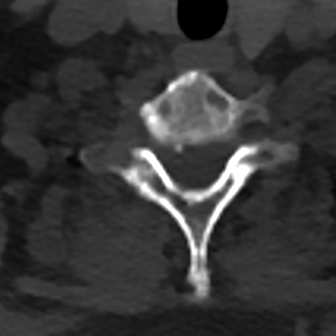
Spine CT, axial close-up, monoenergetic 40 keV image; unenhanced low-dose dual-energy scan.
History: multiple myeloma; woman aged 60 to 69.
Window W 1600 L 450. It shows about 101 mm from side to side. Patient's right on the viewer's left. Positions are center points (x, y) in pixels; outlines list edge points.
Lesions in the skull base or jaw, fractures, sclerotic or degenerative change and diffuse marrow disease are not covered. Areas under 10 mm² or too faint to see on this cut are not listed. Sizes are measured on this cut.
Cervical spine.
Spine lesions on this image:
0.4 x 0.3 cm focal osteolytic lesion, at center (165, 108).
0.7 x 0.4 cm focal osteolytic lesion, at center (217, 100).